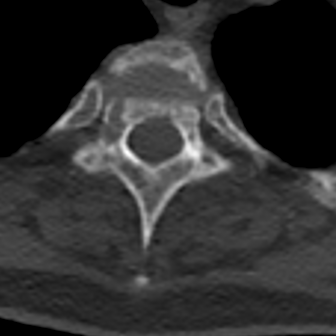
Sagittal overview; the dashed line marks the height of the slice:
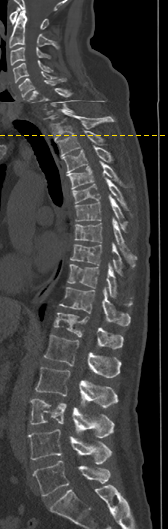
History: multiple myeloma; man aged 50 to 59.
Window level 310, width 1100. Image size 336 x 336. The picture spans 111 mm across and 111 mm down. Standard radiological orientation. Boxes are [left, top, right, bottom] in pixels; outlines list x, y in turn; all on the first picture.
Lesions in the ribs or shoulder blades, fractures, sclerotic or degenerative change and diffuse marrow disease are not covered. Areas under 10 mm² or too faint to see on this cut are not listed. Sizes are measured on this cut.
Top picture: axial CT slice, enlarged on the vertebra, virtual monoenergetic reconstruction at 80 keV; low-dose technique without contrast.
Levels in the slice: T2 and T3.
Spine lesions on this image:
Focal osteolytic lesion, 15 x 6 mm, at [102, 98, 122, 141].
Summary: one focal osteolytic lesion.